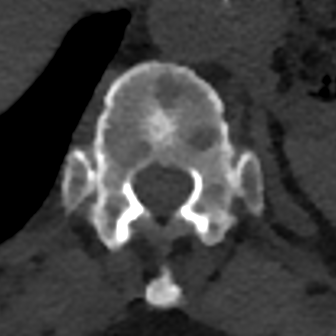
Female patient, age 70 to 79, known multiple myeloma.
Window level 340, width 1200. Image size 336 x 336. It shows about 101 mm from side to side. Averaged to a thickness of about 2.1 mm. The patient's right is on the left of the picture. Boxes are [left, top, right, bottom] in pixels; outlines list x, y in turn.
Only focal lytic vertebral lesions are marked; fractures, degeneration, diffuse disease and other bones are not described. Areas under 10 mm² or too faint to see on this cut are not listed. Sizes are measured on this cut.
Spine CT, axial close-up, monoenergetic 40 keV image; low-dose technique without contrast.
Thoracic spine.
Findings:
[{"label": "lytic lesion", "size": "8 mm", "location": "outline [160, 78, 167, 82, 170, 78, 178, 88, 178, 93, 168, 100, 163, 95, 154, 98, 153, 94, 161, 92, 163, 88]"},
{"label": "lytic lesion", "size": "10 mm", "location": "[186, 129, 217, 150]"}]